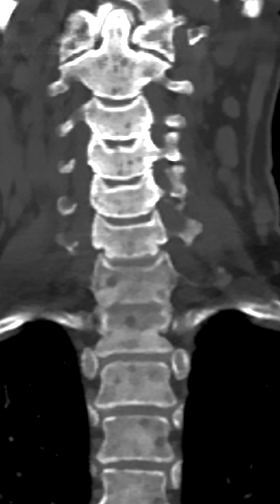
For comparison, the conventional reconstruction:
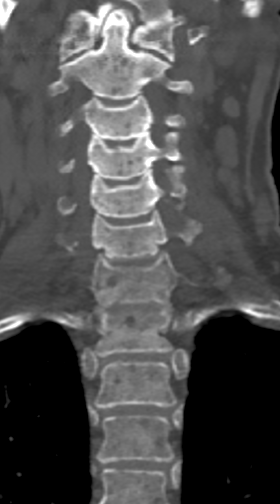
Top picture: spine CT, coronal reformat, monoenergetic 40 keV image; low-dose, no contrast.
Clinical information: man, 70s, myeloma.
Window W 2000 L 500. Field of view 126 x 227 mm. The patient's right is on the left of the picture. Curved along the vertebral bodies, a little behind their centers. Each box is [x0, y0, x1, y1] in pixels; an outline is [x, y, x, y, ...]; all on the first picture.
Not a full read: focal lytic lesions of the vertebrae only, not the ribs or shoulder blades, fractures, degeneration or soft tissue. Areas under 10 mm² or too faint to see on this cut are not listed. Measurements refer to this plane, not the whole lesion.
Vertebrae in view: C1 to T4.
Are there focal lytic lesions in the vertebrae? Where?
0.8 x 0.4 cm focal osteolytic lesion, at [105, 272, 117, 286]. Focal osteolytic lesion, 0.5 x 0.4 cm, at [125, 318, 134, 326]. Focal osteolytic lesion, 0.6 x 0.4 cm, at [155, 437, 167, 446].
Summary: three focal osteolytic lesions. The largest measures 0.8 x 0.4 cm.